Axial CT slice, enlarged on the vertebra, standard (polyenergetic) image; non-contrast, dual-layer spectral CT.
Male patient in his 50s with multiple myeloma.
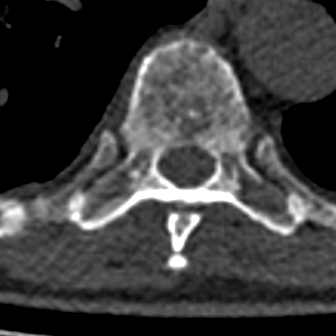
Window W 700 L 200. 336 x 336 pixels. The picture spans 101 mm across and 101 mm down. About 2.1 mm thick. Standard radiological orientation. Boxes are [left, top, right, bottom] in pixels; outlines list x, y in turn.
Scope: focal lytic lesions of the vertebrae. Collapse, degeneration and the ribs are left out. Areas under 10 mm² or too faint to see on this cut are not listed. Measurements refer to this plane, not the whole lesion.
Thoracic spine.
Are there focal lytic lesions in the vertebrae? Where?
[{"label": "focal lytic lesion", "size": "7 mm", "location": "[132, 149, 149, 167]"},
{"label": "focal lytic lesion", "size": "13 mm", "location": "outline [195, 97, 204, 104, 211, 125, 204, 127, 200, 133, 195, 133, 191, 139, 185, 139, 181, 132, 181, 123, 185, 119, 199, 119, 203, 114, 201, 109, 193, 106]", "density": "mean about 50 HU"}]